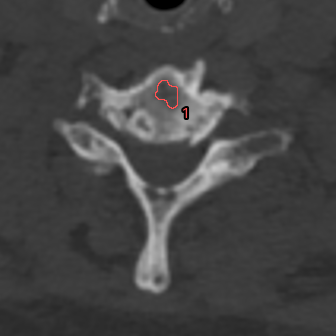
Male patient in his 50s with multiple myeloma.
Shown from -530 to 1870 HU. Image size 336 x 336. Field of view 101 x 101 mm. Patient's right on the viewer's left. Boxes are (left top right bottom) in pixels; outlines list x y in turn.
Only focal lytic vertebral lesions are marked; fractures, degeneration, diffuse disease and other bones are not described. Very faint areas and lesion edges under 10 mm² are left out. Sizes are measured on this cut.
Axial CT of the spine, zoomed in, standard (polyenergetic) image; unenhanced low-dose dual-energy scan.
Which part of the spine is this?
Cervical spine.
Levels in the slice: C6 and C7.
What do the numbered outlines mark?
1. 8 x 6 mm lytic lesion, at (156 81 176 107).